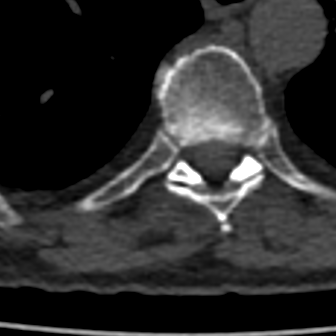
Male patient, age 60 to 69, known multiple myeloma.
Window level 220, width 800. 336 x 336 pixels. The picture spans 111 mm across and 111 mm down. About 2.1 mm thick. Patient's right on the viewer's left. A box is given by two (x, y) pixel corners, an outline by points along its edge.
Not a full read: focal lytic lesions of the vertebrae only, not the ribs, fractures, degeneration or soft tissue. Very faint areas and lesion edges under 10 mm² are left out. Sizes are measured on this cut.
Axial CT slice, enlarged on the vertebra, conventional reconstruction; low-dose, no contrast.
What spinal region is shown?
Thoracic spine.
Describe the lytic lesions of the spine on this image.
No focal lytic lesion is marked on this image.